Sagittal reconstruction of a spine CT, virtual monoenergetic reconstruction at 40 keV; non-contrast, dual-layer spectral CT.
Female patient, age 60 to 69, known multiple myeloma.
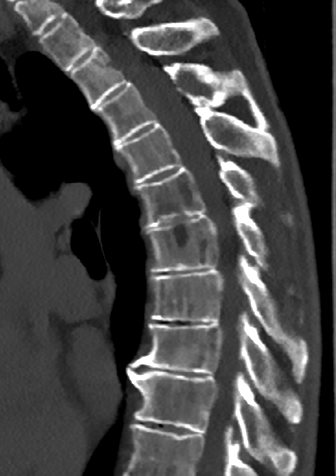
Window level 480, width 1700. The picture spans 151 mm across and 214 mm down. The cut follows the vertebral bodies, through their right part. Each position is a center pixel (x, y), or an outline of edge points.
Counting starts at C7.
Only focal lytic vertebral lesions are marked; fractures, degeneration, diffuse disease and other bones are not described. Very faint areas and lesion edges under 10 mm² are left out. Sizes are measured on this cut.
Vertebrae in view: C7 to T10.
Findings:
Lytic lesion, 16 mm, at center (194, 84).
Lytic lesion, 10 mm, at center (168, 208).
Lytic lesion, 14 mm, at center (185, 188).
Lytic lesion, 11 mm, at center (181, 235).
Lytic lesion, 8 mm, at center (202, 246).